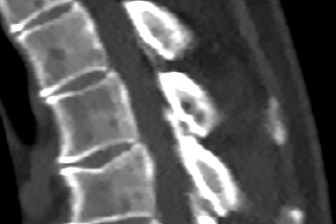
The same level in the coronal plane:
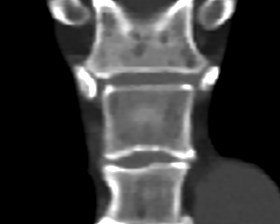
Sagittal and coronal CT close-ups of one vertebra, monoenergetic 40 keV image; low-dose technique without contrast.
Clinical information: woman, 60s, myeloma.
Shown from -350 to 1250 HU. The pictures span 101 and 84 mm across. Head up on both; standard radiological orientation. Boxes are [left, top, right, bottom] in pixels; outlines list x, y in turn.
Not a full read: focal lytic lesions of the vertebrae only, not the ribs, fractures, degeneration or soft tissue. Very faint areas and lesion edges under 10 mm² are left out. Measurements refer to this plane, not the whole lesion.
Thoracic spine.
The pictures are centered on T4. Neighbors in view: T2, T3 and T5.
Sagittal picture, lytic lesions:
- Focal osteolytic lesion, 4 x 3 mm, at [50, 49, 64, 58].
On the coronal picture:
No focal lytic lesion is marked on this image.